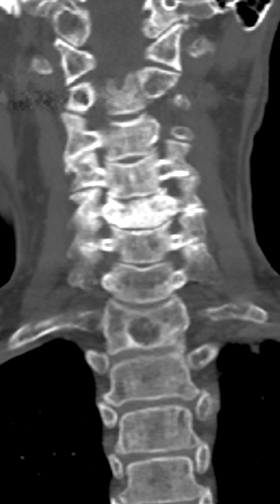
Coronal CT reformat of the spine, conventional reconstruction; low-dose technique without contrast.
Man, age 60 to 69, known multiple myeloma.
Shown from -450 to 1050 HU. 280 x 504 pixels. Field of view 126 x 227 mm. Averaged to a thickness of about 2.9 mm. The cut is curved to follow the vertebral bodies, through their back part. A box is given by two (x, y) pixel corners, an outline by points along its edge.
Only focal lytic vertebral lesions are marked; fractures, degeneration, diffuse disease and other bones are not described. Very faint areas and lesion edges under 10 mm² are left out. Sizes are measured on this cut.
The image shows C1 to T4.
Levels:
C1: (32, 24)-(213, 84); C2: (66, 67)-(190, 113); C3: (60, 114)-(193, 161); C4: (65, 141)-(198, 197); C5: (70, 179)-(204, 227); C6: (67, 211)-(207, 262); C7: (69, 243)-(218, 302); T1: (104, 296)-(190, 353); T2: (106, 349)-(198, 405); T3: (115, 406)-(198, 453); T4: (121, 457)-(200, 503)
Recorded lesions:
11 by 9 mm focal lytic lesion, at (130, 318)-(152, 342). Focal lytic lesion, 8 by 4 mm, at (116, 381)-(124, 397).
Total: two focal lytic lesions. The largest measures 11 by 9 mm.